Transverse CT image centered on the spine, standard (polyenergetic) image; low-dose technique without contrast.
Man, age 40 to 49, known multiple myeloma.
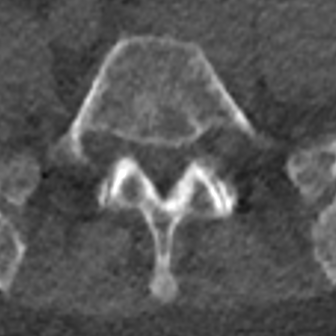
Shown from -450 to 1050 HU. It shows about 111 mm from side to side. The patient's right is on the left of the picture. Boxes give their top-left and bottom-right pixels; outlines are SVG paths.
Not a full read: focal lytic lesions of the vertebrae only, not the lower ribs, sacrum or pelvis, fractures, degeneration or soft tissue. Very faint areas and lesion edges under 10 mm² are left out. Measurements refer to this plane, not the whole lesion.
The slice lies in the lumbar spine.
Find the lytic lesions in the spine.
Focal lytic lesion, 9 x 4 mm, at x1=102 y1=96 x2=124 y2=114. Focal lytic lesion, 16 x 10 mm, at x1=140 y1=107 x2=189 y2=136.
Summary: two focal lytic lesions. The largest measures 16 x 10 mm.